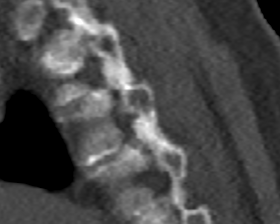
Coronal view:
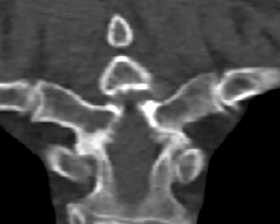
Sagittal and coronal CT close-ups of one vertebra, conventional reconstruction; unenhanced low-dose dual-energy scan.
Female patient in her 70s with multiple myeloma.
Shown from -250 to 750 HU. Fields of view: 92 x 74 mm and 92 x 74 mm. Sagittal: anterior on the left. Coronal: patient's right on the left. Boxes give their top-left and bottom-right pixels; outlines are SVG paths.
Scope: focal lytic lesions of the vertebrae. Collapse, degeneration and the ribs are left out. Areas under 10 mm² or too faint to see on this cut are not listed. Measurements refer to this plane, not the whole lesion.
Region: thoracic spine.
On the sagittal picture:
Focal lytic lesion, 6 mm, at x1=131 y1=90 x2=148 y2=103.
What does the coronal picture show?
Focal lytic lesion, 10 mm, at x1=88 y1=111 x2=110 y2=132. 9 mm focal lytic lesion, at x1=159 y1=100 x2=184 y2=114.
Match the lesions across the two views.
Sagittal x1=131 y1=90 x2=148 y2=103 matches coronal x1=159 y1=100 x2=184 y2=114; AP 6 mm, transverse 8 mm, craniocaudal 5 mm.